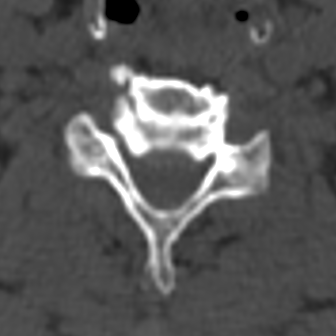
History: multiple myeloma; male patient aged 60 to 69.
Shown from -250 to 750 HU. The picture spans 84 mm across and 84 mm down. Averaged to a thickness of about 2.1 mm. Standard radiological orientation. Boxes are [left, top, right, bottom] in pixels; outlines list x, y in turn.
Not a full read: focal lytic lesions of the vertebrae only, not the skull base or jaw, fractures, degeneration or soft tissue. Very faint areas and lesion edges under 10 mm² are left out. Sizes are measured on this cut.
Spine CT, axial close-up, conventional reconstruction; non-contrast, dual-layer spectral CT.
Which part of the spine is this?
Region: cervical spine.
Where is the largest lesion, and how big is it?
- 8 by 5 mm focal osteolytic lesion, at [156, 92, 185, 110].